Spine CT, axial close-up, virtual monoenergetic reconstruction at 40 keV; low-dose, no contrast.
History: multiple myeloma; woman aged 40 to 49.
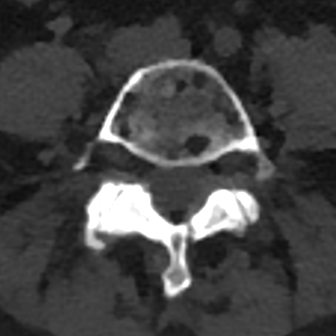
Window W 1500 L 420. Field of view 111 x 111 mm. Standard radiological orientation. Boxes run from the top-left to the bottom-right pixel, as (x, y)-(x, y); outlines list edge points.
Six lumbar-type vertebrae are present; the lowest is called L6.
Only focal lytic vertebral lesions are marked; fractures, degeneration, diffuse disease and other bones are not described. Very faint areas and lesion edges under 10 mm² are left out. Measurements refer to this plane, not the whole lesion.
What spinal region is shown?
Region: lumbar spine.
The vertebra's cross-section is at (80, 60)-(270, 295).
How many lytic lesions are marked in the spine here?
Five focal lytic lesions.
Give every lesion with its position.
- Focal lytic lesion, 15 x 6 mm, outline (128, 92) (135, 97) (136, 105) (129, 108) (130, 111) (125, 117) (130, 132) (123, 136) (120, 134) (120, 120) (117, 114) (126, 110) (123, 99).
- Focal lytic lesion, 4 x 3 mm, at (176, 80)-(186, 91).
- Focal lytic lesion, 9 x 6 mm, at (185, 135)-(210, 155).
- Focal lytic lesion, 6 x 5 mm, at (191, 71)-(208, 88).
- Focal lytic lesion, 7 x 4 mm, at (224, 110)-(239, 127).